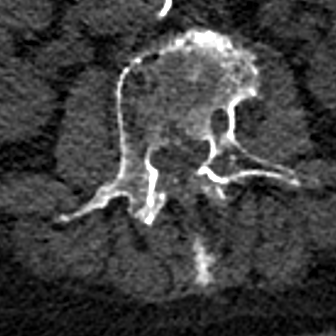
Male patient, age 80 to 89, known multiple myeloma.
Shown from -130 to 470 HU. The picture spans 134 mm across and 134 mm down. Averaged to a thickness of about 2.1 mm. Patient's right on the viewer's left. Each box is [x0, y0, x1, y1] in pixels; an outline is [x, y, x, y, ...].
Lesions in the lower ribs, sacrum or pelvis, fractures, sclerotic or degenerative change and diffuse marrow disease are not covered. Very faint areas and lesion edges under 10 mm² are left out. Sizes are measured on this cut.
Axial CT of the spine, zoomed in, conventional reconstruction; low-dose technique without contrast.
The slice lies in the lumbar spine.
Lesions:
1.6 x 0.8 cm lytic lesion, in 2 parts (size of the first), [123, 103, 144, 139] and [123, 72, 146, 99]. 0.7 x 0.4 cm lytic lesion, at [142, 53, 158, 63]. Lytic lesion, 1.1 x 0.7 cm, at [211, 108, 227, 134].
Total: three lytic lesions. The largest measures 1.6 x 0.8 cm.